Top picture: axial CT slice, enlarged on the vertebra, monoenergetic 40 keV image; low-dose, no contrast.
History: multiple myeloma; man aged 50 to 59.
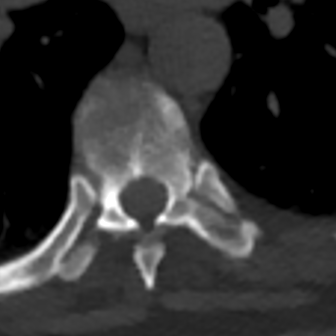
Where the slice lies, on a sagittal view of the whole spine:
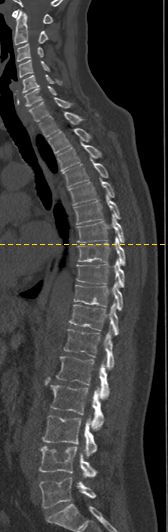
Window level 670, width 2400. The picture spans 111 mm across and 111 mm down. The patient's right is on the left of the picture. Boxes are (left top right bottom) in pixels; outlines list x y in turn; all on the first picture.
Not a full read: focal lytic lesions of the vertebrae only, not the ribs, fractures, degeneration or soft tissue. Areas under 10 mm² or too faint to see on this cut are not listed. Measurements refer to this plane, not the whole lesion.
Levels in the slice: T7 and T8.
T8 lies at (59 92 252 277).
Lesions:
No lytic lesion is recorded on this cut.